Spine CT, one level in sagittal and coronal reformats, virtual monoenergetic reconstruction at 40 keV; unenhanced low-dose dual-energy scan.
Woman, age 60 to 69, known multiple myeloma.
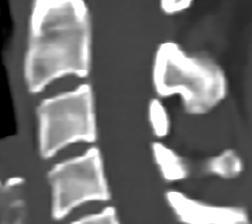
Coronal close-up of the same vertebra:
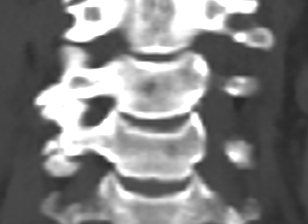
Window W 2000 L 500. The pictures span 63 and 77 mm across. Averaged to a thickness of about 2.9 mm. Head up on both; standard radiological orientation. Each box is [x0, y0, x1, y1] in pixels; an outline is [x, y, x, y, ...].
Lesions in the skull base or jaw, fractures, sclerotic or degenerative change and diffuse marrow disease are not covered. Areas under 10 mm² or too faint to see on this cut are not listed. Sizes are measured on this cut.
The pictures show the cervical spine.
Centered on C3. Also in view: C2, C4 and C5.
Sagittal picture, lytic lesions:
No lytic lesion is recorded on this cut.
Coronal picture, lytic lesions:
No lytic lesion was outlined on this cut.